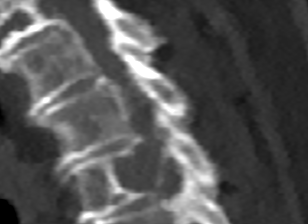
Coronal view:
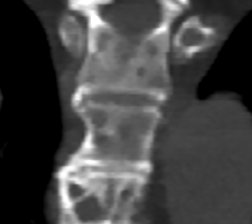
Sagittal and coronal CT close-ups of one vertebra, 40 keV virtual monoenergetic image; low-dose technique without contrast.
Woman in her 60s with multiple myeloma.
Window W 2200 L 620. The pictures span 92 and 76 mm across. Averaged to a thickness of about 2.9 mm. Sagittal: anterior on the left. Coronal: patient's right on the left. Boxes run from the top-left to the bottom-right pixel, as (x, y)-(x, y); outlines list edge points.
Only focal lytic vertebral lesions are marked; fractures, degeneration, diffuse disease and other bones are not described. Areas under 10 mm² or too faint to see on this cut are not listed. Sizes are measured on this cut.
Thoracic spine.
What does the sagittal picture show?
Partly shown focal osteolytic lesion, outline (17, 12) (24, 13) (29, 23) (22, 30) (9, 30) (0, 39) (0, 26). Focal osteolytic lesion, 6 mm, in 2 parts (size of the first), (44, 67)-(62, 85) and (27, 55)-(42, 72). 16 mm focal osteolytic lesion, outline (106, 97) (113, 99) (117, 110) (109, 109) (89, 116) (98, 125) (95, 137) (91, 137) (64, 118) (64, 108) (71, 107) (79, 101) (97, 103). Focal osteolytic lesion, 14 mm, in 2 parts (size of the first), outline (140, 145) (149, 146) (156, 154) (156, 176) (153, 179) (152, 190) (135, 190) (123, 186) (115, 171) (115, 161) (121, 157) (132, 157) (135, 148) and outline (92, 169) (100, 171) (104, 176) (101, 187) (104, 201) (97, 206) (92, 204) (92, 176) (89, 173).
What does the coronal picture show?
Focal osteolytic lesion, 10 mm, in 2 parts (size of the first), outline (133, 114) (147, 117) (147, 130) (123, 138) (118, 125) (127, 121) and (91, 111)-(106, 126). 12 mm focal osteolytic lesion, outline (111, 191) (113, 204) (101, 218) (83, 219) (79, 215) (78, 209) (82, 203) (91, 199) (103, 203).